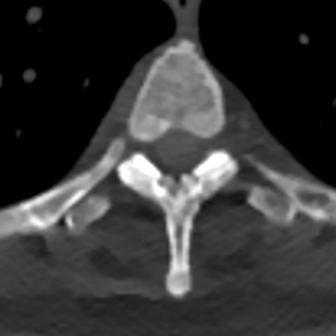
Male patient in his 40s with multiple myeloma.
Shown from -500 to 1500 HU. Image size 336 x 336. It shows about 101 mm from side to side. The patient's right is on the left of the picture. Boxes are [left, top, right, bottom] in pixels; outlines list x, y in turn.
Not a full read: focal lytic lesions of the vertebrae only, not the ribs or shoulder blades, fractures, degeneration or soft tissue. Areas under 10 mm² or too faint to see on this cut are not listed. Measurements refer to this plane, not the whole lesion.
Transverse CT image centered on the spine, 40 keV virtual monoenergetic image; non-contrast, dual-layer spectral CT.
The slice lies in the thoracic spine.
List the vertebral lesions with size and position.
No lytic lesion is recorded on this cut.